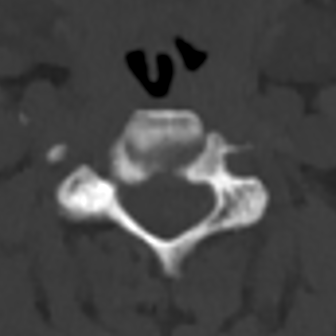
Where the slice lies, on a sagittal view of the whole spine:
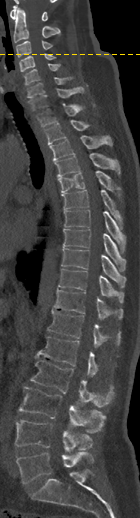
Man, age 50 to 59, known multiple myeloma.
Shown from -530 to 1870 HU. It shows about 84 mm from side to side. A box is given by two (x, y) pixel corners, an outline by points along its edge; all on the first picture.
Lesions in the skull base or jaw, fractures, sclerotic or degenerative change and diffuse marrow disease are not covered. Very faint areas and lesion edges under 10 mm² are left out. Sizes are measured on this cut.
First image: axial CT of the spine, zoomed in, monoenergetic 40 keV image; non-contrast, dual-layer spectral CT.
The slice cuts parts of C3 and C4.
The vertebra's cross-section is at (59, 134)-(268, 265).
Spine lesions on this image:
No lytic lesion was outlined on this cut.